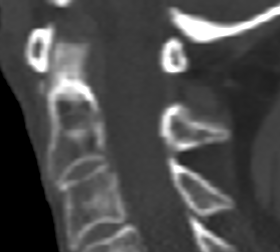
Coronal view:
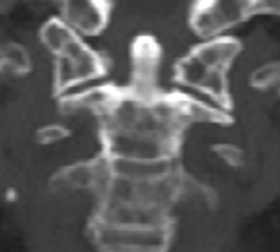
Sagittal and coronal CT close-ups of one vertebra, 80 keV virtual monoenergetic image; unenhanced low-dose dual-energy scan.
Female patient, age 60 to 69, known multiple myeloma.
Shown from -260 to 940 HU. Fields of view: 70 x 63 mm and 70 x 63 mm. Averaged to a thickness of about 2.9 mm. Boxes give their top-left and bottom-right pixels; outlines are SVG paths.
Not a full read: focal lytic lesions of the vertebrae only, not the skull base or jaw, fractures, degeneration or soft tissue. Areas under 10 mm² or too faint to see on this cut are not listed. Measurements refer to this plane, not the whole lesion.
The pictures show the cervical spine.
The pictures are centered on C2. Also in view: C1, C3 and C4.
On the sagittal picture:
10 mm focal osteolytic lesion, at x1=71 y1=183 x2=89 y2=224.
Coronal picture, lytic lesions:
Focal osteolytic lesion, 10 mm, at x1=118 y1=135 x2=155 y2=157. 6 mm focal osteolytic lesion, at x1=110 y1=187 x2=128 y2=207.
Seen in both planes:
Sagittal x1=71 y1=183 x2=89 y2=224 matches coronal x1=110 y1=187 x2=128 y2=207; AP 5 mm, transverse 5 mm, craniocaudal 10 mm.